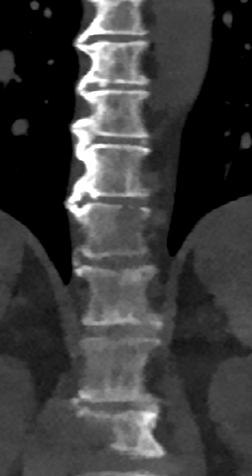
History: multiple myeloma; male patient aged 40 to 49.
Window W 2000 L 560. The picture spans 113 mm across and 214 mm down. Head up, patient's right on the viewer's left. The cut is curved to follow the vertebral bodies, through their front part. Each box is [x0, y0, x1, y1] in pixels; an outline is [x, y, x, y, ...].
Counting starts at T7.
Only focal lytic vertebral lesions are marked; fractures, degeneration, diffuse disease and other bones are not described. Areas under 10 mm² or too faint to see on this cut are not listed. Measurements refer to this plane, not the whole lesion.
Coronal CT reformat of the spine, monoenergetic 40 keV image; low-dose technique without contrast.
The image shows T7 to L3.
Recorded lesions:
| Label | Size on this cut | Position |
|---|---|---|
| focal osteolytic lesion | 4 x 4 mm | [115, 63, 123, 71] |
| focal osteolytic lesion | 6 x 4 mm | [115, 119, 123, 132] |
| focal osteolytic lesion | 21 x 7 mm | outline [119, 237, 133, 237, 131, 238, 137, 241, 136, 244, 138, 249, 131, 250, 129, 248, 124, 249, 118, 247, 116, 249, 100, 250, 96, 252, 91, 249, 92, 246, 100, 244, 102, 240] |
| focal osteolytic lesion | 14 x 8 mm | outline [120, 209, 142, 210, 142, 213, 135, 215, 134, 218, 129, 221, 130, 223, 139, 224, 139, 226, 118, 227, 115, 222, 115, 213] |
| focal osteolytic lesion | 12 x 8 mm | outline [93, 423, 104, 425, 106, 431, 112, 433, 108, 436, 111, 440, 110, 443, 104, 446, 98, 445, 98, 436, 91, 426] |